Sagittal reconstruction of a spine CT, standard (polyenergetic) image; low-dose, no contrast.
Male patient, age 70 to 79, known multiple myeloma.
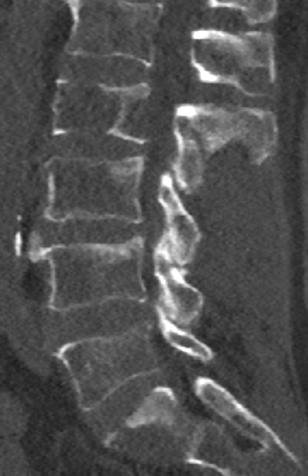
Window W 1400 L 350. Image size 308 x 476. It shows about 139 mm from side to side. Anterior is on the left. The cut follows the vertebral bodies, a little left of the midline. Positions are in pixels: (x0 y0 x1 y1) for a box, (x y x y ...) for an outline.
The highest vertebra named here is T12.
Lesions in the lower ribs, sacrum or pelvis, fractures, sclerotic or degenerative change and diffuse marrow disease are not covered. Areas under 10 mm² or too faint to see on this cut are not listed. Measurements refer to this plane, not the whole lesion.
Vertebrae in view: T12 to L5.
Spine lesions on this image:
Focal osteolytic lesion, 12 x 10 mm, at (242 67 269 89); about 50 HU inside. Focal osteolytic lesion, 30 x 20 mm, seen as 2 separate areas, of which the first was measured, outline (65 85 96 86 105 95 118 96 117 117 112 125 103 131 92 127 61 127 61 110 57 105 61 99 61 87) and (124 101 145 136); about 30 HU inside. 29 x 18 mm focal osteolytic lesion, outline (78 164 81 164 84 169 94 169 101 165 106 170 106 175 112 179 113 187 102 187 97 192 91 188 80 204 59 208 55 206 61 197 56 184 57 173 66 170 66 175 71 176); about 20 HU inside. Focal osteolytic lesion, 24 x 17 mm, seen as 2 separate areas, of which the first was measured, outline (64 252 69 253 75 260 91 262 89 272 94 283 88 297 80 302 73 299 65 302 65 297 57 290 57 260 55 258) and (108 260 138 290); about 30 HU inside. Focal osteolytic lesion, 7 x 5 mm, at (70 358 82 371). 7 x 4 mm focal osteolytic lesion, at (99 364 110 377).
In all, six focal osteolytic lesions on this image.